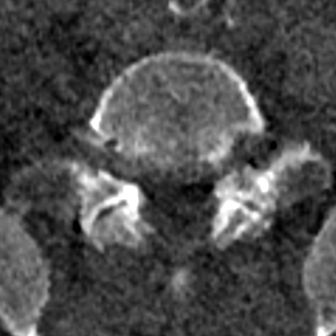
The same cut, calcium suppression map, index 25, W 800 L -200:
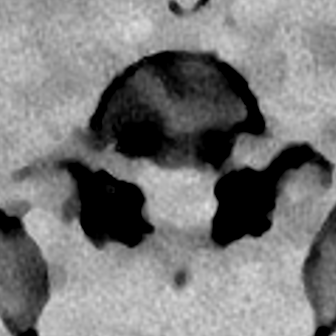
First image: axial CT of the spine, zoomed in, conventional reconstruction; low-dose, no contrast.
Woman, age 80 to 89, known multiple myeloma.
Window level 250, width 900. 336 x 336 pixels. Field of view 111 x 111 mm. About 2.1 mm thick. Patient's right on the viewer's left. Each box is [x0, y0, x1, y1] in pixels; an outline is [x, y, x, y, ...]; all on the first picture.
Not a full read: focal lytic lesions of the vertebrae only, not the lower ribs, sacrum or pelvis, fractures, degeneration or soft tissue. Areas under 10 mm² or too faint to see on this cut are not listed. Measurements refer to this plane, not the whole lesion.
Lumbar spine.
Level: L5.
Vertebra: [90, 54, 266, 244].
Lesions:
No focal lytic lesion is marked on this image.